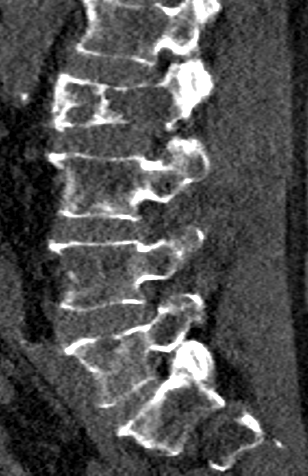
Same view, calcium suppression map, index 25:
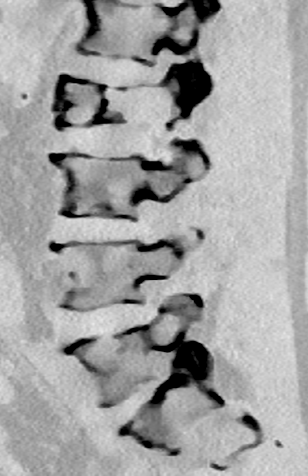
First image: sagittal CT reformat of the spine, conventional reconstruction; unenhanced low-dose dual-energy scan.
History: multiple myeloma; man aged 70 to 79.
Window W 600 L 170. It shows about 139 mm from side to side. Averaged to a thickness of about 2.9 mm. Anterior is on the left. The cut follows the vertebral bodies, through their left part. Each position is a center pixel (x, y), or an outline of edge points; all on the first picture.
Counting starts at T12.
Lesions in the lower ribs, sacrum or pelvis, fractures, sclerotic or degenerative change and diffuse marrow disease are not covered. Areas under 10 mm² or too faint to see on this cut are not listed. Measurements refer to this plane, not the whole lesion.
Vertebrae in view: T12 to L5.
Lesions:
Focal lytic lesion, 20 mm, outline (143, 7) (147, 7) (152, 12) (152, 19) (154, 21) (163, 21) (165, 22) (165, 26) (160, 30) (152, 31) (149, 38) (144, 39) (140, 37) (137, 40) (134, 49) (133, 42) (130, 41) (131, 35) (129, 33) (129, 15) (127, 10) (138, 11). 23 mm focal lytic lesion, seen as 2 separate areas, of which the first was measured, outline (147, 86) (156, 90) (154, 99) (146, 106) (141, 124) (127, 125) (123, 114) (110, 108) (110, 100) (105, 95) (106, 91) (110, 87) (116, 91) (125, 92) (136, 87) and center (83, 103). 33 mm focal lytic lesion, outline (74, 159) (105, 159) (127, 164) (132, 161) (135, 164) (135, 171) (141, 174) (143, 180) (139, 181) (138, 175) (134, 174) (131, 182) (133, 187) (130, 191) (110, 193) (106, 188) (108, 183) (106, 173) (95, 174) (88, 181) (80, 181) (81, 177) (77, 168) (72, 165). 20 mm focal lytic lesion, seen as 2 separate areas, of which the first was measured, center (78, 267) and center (115, 263). Focal lytic lesion, 16 mm, at center (104, 349).
In all, five focal lytic lesions on this image. The largest measures 33 mm.